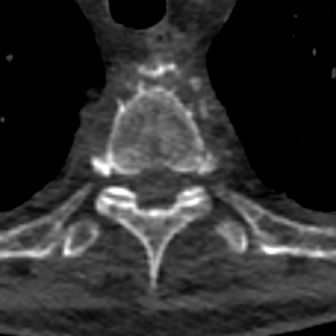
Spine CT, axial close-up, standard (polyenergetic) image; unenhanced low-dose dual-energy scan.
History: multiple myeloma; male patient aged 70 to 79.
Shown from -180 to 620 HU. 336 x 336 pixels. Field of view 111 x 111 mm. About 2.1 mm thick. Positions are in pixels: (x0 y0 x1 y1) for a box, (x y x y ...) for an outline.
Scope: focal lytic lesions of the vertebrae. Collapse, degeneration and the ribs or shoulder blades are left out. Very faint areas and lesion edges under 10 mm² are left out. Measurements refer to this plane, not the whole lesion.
Region: thoracic spine.
Levels in the slice: T3 and T4.
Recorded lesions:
No lytic lesion was outlined on this cut.